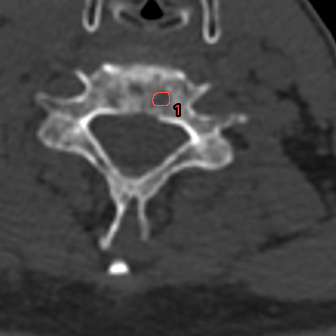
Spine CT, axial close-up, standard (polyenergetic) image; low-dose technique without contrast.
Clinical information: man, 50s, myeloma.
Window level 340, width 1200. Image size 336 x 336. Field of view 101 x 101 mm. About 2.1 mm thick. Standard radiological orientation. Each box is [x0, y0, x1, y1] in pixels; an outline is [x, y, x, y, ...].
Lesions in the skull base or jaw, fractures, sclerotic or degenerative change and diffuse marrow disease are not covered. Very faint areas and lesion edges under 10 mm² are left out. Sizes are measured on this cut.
Region: cervical spine.
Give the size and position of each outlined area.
1. Osteolytic lesion, 0.5 x 0.3 cm, at [153, 93, 168, 104].